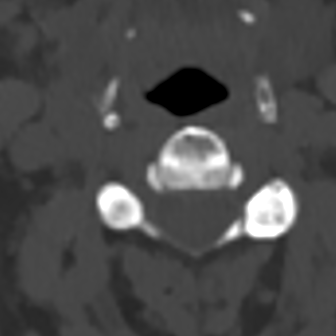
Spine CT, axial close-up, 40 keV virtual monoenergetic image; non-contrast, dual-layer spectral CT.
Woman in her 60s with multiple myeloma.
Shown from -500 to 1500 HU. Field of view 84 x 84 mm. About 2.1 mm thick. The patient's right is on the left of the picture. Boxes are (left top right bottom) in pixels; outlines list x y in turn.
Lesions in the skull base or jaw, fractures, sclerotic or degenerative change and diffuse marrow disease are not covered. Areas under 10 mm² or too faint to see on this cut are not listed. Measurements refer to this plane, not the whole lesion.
Region: cervical spine.
Spine lesions on this image:
No lytic lesion is recorded on this cut.